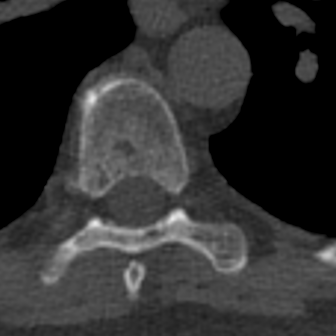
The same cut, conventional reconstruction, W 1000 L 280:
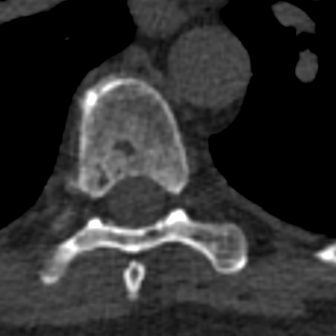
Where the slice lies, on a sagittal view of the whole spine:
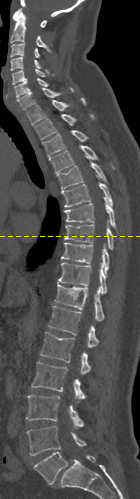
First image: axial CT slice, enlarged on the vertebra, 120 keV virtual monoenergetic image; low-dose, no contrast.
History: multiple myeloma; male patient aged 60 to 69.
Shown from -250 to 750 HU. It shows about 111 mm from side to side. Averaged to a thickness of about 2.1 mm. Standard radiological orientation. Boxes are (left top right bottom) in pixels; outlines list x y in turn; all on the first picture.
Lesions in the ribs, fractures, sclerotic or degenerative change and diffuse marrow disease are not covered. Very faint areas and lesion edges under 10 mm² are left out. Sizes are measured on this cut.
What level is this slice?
The slice cuts parts of T7 and T8.
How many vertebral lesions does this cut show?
One lytic lesion.
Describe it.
- 0.8 x 0.4 cm lytic lesion, at (115 141 134 155).